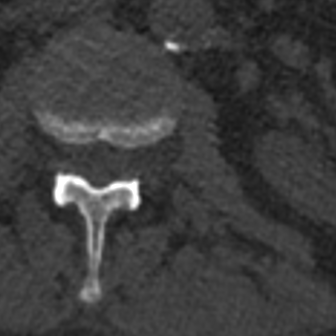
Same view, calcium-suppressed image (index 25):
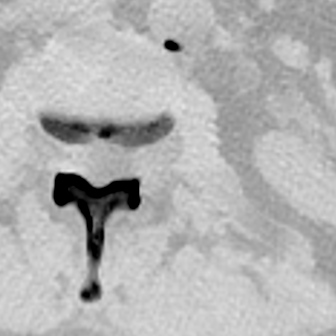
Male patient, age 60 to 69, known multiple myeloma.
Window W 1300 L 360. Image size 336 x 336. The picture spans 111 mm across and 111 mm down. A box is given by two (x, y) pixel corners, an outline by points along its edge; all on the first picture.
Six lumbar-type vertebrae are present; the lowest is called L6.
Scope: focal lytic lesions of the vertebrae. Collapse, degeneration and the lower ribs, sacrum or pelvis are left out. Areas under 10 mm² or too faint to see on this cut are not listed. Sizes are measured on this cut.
Top picture: axial CT of the spine, zoomed in, standard (polyenergetic) image; low-dose technique without contrast.
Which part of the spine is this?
The slice lies in the lumbar spine.
The vertebra's cross-section is at (41, 115)-(172, 300).
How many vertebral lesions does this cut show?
No lytic lesion was outlined on this cut.